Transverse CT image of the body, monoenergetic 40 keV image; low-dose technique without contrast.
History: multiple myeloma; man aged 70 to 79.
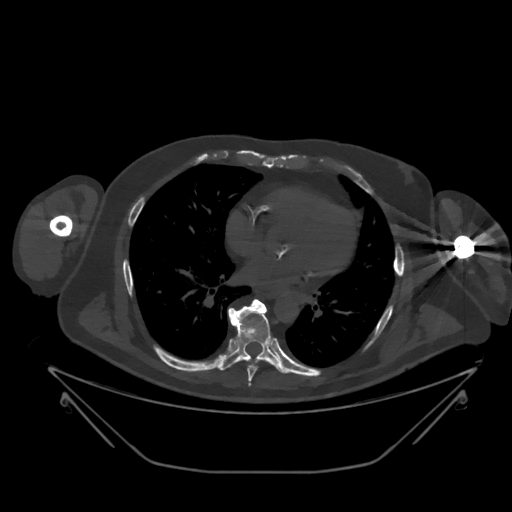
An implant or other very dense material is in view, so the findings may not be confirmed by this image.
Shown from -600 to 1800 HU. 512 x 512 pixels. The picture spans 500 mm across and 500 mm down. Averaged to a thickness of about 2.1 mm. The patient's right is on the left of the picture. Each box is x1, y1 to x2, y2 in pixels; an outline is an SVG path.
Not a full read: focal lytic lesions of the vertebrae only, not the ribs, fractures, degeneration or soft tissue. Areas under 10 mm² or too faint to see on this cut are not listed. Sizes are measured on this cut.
Region: thoracic spine.
The slice cuts parts of T7 and T8.
T8 lies at x1=220 y1=300 x2=285 y2=371.
Spine lesions on this image:
Lytic lesion, 1.7 x 0.7 cm, at x1=245 y1=314 x2=262 y2=320.
Total: one lytic lesion.